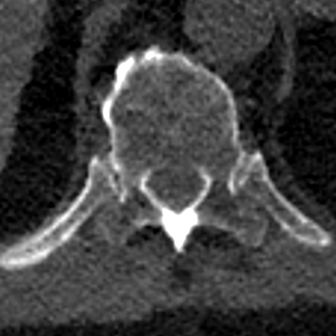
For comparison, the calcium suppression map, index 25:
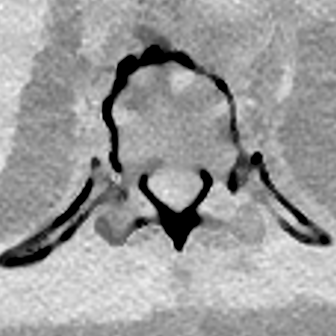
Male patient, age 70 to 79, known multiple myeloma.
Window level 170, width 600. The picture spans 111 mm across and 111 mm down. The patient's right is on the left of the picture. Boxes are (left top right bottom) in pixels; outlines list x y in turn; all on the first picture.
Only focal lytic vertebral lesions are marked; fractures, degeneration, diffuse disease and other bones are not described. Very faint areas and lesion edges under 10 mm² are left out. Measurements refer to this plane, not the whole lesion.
First image: axial CT slice, enlarged on the vertebra, virtual monoenergetic reconstruction at 80 keV; unenhanced low-dose dual-energy scan.
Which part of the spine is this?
Thoracic spine.
The vertebra's cross-section is at (97 48 265 248).
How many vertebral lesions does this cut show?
Three osteolytic lesions.
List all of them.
8 x 5 mm osteolytic lesion, at (115 110 136 126).
9 x 7 mm osteolytic lesion, at (171 70 194 93).
10 x 8 mm osteolytic lesion, at (207 184 235 213).